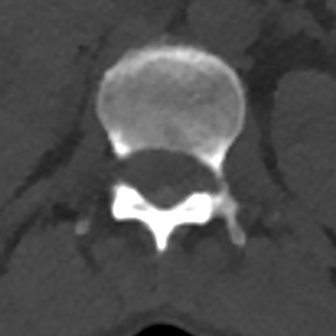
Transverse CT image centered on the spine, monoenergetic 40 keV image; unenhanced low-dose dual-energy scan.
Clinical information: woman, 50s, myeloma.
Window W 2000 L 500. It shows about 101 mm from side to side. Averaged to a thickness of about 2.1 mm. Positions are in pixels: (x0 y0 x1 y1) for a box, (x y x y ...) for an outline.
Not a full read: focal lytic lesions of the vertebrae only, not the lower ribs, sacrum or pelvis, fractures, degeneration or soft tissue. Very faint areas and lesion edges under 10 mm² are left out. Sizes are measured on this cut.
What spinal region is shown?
Lumbar spine.
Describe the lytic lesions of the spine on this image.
No lytic lesion was outlined on this cut.